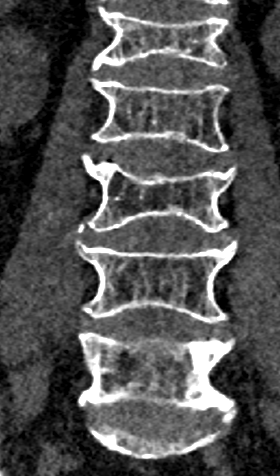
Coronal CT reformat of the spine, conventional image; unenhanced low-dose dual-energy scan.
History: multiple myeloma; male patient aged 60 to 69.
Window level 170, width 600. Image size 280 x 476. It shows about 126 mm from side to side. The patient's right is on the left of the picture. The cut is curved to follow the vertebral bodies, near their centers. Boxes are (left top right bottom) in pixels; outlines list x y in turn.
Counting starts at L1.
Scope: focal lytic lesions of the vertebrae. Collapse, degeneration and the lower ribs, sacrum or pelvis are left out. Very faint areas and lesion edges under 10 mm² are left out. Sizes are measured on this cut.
Vertebrae in view: L1 to L5.
Recorded lesions:
Focal lytic lesion, 0.6 x 0.4 cm, at (122 40 130 53).
Focal lytic lesion, 1.7 x 0.6 cm, seen as 2 separate areas, of which the first was measured, (179 25 208 48) and (192 44 202 56); mean about 40 HU.
Focal lytic lesion, 1.1 x 0.6 cm, seen as 2 separate areas, of which the first was measured, (114 111 131 130) and (131 103 140 116); mean about -20 HU.
Focal lytic lesion, 2.5 x 0.7 cm, seen as 2 separate areas, of which the first was measured, outline (203 94 206 94 207 97 212 100 211 114 213 117 213 125 211 130 217 135 220 143 220 146 218 147 210 146 203 138 203 110 205 108 201 95) and (188 121 198 138); mean about -10 HU.
Focal lytic lesion, 2.9 x 1.9 cm, seen as 2 separate areas, of which the first was measured, outline (116 172 124 177 121 194 132 183 139 192 141 200 149 188 166 184 169 187 169 202 165 208 151 208 133 215 123 215 116 211 114 206 114 202 121 198 107 193) and (175 180 210 220); mean about -20 HU.
Focal lytic lesion, 2.4 x 1.0 cm, seen as 4 separate areas, of which the first was measured, (184 258 206 309), (110 260 139 302), outline (145 259 150 262 160 259 165 260 165 266 158 275 160 279 158 290 161 293 165 293 166 288 169 289 169 292 165 297 151 296 153 290 151 277 153 274 144 266 146 263 143 262 143 260) and (110 258 121 267); mean about -10 HU.
Focal lytic lesion, 2.1 x 1.2 cm, outline (123 351 132 354 137 361 135 365 136 368 129 381 124 384 116 383 106 391 103 389 103 379 101 376 104 374 120 376 116 361 120 358 120 354); mean about 0 HU.